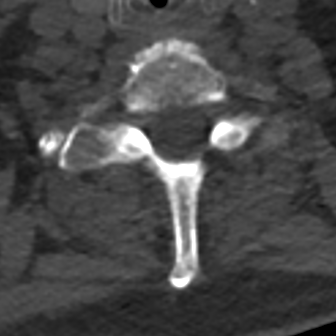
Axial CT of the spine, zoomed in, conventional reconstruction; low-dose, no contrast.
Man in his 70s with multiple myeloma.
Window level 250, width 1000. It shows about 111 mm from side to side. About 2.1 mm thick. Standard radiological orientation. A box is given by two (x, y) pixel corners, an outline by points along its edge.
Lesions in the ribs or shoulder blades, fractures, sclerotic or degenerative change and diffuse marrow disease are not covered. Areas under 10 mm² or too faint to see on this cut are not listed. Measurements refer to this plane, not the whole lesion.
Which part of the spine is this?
The slice lies in the cervical and thoracic spine.
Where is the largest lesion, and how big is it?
No focal lytic lesion is marked on this image.